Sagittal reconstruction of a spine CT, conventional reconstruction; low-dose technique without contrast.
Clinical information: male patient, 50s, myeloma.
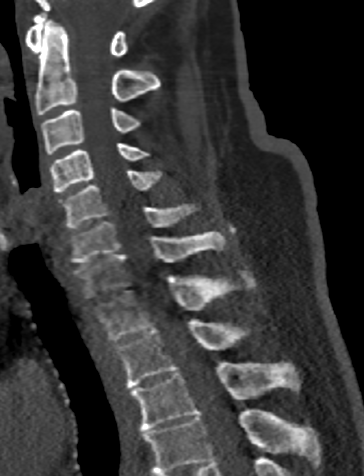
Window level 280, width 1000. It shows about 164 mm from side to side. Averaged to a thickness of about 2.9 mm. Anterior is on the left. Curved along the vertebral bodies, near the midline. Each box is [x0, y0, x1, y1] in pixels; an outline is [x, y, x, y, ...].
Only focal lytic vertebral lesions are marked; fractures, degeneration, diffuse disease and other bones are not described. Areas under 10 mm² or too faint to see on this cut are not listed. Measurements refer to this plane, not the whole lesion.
The image shows C1 to T5.
Recorded lesions:
[{"label": "osteolytic lesion", "size": "0.5 x 0.3 cm", "location": "[43, 78, 49, 88]"}]